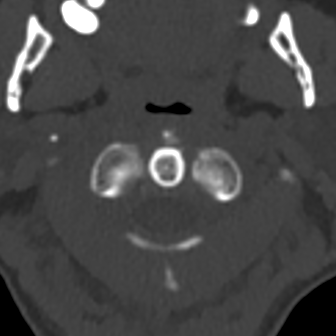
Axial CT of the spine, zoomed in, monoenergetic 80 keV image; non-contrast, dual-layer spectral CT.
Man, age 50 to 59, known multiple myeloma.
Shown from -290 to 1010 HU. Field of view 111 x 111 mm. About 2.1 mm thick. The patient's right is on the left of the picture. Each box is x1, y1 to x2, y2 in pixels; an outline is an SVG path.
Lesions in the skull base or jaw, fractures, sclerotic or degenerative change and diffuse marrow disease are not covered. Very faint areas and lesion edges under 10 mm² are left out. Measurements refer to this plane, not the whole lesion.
The slice cuts parts of C1 and C2.
Findings:
No lytic lesion is recorded on this cut.